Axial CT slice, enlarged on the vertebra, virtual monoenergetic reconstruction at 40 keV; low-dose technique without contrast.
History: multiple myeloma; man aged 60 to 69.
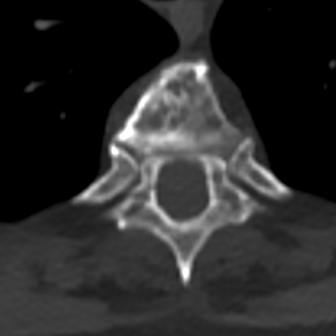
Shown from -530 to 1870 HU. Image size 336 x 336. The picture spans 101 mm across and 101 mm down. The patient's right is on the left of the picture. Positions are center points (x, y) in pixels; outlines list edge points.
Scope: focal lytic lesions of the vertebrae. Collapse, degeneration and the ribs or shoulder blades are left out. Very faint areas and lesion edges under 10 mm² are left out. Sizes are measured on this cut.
Thoracic spine.
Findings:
11 x 5 mm osteolytic lesion, at center (152, 119). 4 x 4 mm osteolytic lesion, at center (213, 121).
Total: two osteolytic lesions. Largest: 11 x 5 mm.